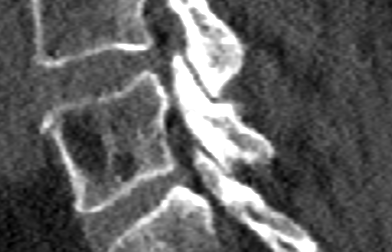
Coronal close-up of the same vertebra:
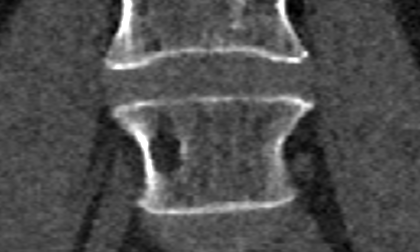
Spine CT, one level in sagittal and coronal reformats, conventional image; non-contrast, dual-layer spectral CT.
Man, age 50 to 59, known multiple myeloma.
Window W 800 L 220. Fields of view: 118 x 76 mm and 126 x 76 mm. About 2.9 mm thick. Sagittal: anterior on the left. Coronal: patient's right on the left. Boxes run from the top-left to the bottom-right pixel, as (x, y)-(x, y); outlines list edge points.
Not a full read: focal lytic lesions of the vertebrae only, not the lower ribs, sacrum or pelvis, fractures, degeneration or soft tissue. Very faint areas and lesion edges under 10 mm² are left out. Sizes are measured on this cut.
Region: lumbar spine.
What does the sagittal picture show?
22 x 11 mm lytic lesion, at (63, 114)-(107, 181); mean about -50 HU. 9 x 7 mm lytic lesion, at (111, 152)-(136, 181); mean about -30 HU.
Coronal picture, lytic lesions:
Lytic lesion, 4 x 3 mm, at (138, 1)-(147, 14). Lytic lesion, 5 x 3 mm, at (145, 39)-(160, 50). Lytic lesion, partly shown, at (255, 0)-(274, 9). 19 x 9 mm lytic lesion, at (150, 114)-(180, 176); mean about -50 HU.
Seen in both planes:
The lesion at (63, 114)-(107, 181) (sagittal) is the one at (150, 114)-(180, 176) (coronal): 13 mm front to back, 9 mm side to side, 20 mm tall.